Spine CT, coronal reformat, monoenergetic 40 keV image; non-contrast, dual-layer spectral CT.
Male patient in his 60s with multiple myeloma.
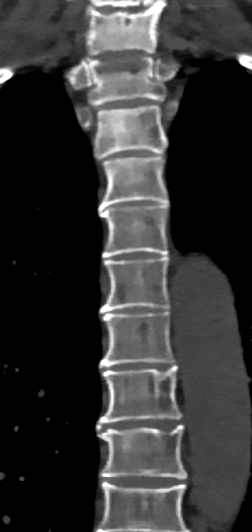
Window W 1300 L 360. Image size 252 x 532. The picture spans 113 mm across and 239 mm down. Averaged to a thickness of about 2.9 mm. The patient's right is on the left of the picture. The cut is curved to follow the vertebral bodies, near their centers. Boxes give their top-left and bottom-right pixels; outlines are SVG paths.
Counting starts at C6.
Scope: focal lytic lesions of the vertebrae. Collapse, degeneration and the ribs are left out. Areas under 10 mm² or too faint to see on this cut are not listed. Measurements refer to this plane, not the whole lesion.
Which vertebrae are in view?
Vertebrae in view: C6 to T9.
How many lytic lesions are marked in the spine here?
Six lytic lesions.
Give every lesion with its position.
- Lytic lesion, 19 x 6 mm, outline M111 61L131 63L136 65L139 69L134 73L127 70H114L102 73L97 71L98 68Z.
- Lytic lesion, 8 x 5 mm, seen as 2 separate areas, of which the first was measured, x1=139 y1=112 x2=156 y2=123 and x1=150 y1=126 x2=158 y2=138.
- Lytic lesion, 9 x 4 mm, at x1=116 y1=283 x2=125 y2=302.
- Lytic lesion, 9 x 4 mm, at x1=138 y1=322 x2=147 y2=342.
- Lytic lesion, 6 x 5 mm, seen as 2 separate areas, of which the first was measured, x1=159 y1=398 x2=171 y2=408 and x1=159 y1=381 x2=169 y2=391.
- Lytic lesion, 11 x 8 mm, at x1=161 y1=434 x2=177 y2=456.